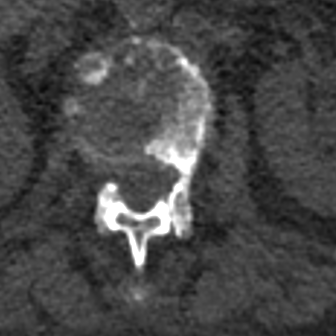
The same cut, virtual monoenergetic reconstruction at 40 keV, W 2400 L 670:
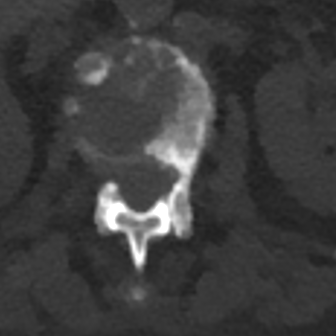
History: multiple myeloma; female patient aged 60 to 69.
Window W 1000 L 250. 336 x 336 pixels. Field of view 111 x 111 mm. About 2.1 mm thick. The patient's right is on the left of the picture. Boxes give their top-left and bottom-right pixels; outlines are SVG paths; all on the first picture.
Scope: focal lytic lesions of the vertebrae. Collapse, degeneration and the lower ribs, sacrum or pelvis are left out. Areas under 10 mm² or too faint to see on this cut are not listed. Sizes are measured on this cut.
First image: axial CT slice, enlarged on the vertebra, standard (polyenergetic) image; non-contrast, dual-layer spectral CT.
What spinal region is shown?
Lumbar spine.
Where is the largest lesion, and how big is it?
No lytic lesion is recorded on this cut.